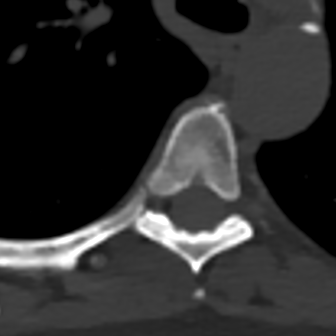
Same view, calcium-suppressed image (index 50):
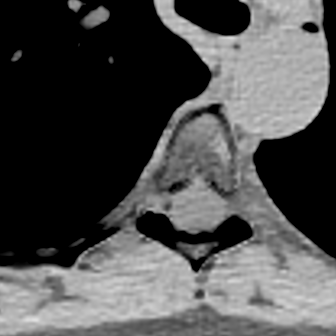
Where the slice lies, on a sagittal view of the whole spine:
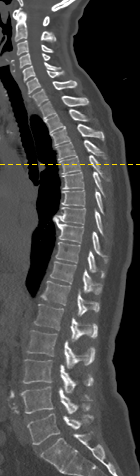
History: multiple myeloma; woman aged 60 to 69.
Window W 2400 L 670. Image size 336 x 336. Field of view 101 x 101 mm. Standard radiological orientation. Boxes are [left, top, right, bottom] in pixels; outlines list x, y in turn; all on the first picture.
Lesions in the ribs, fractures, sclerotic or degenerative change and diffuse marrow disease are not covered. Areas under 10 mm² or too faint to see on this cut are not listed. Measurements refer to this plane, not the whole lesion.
Top picture: axial CT slice, enlarged on the vertebra, 40 keV virtual monoenergetic image; unenhanced low-dose dual-energy scan.
Level: T5.
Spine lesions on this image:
No focal lytic lesion is marked on this image.